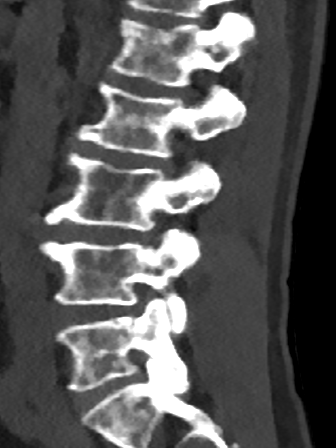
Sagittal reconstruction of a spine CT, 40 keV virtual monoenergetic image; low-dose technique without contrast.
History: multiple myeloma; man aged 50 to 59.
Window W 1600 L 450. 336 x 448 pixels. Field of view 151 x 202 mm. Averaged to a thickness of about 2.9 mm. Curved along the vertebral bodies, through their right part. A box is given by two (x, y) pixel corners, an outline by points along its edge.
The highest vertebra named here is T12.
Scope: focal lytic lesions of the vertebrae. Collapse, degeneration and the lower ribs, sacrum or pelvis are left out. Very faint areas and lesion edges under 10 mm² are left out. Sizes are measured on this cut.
Levels shown: T12 to L5.
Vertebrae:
T12: (128, 0)-(231, 16); L1: (111, 12)-(252, 86); L2: (77, 84)-(245, 157); L3: (45, 155)-(220, 257); L4: (41, 229)-(188, 333); L5: (57, 299)-(188, 393)
Recorded lesions:
Focal lytic lesion, 6 x 5 mm, at (123, 58)-(133, 68). 11 x 8 mm focal lytic lesion, in 2 parts (size of the first), (169, 33)-(188, 55) and (144, 53)-(162, 68). Focal lytic lesion, 29 x 21 mm, outline (113, 96) (121, 96) (140, 103) (150, 104) (156, 109) (165, 109) (163, 114) (156, 116) (154, 120) (150, 120) (147, 116) (144, 118) (143, 126) (156, 138) (156, 141) (149, 148) (124, 144) (122, 139) (127, 133) (132, 138) (136, 137) (134, 130) (140, 123) (135, 112) (129, 112) (124, 117) (124, 120) (120, 120) (123, 109) (117, 107). 27 x 20 mm focal lytic lesion, outline (101, 166) (109, 173) (127, 174) (122, 188) (116, 192) (129, 194) (125, 201) (124, 213) (129, 215) (126, 220) (113, 219) (119, 205) (116, 198) (106, 201) (102, 209) (102, 217) (94, 218) (85, 215) (89, 208) (86, 195) (95, 188) (90, 184) (90, 174). Focal lytic lesion, 11 x 7 mm, at (132, 175)-(153, 192). 25 x 16 mm focal lytic lesion, outline (116, 249) (124, 250) (121, 264) (123, 271) (127, 274) (126, 277) (118, 280) (103, 280) (97, 283) (99, 285) (85, 285) (75, 275) (79, 267) (77, 259) (81, 250) (89, 250) (91, 258) (96, 264) (101, 258). Focal lytic lesion, 14 x 7 mm, in 2 parts (size of the first), outline (111, 350) (114, 350) (116, 354) (116, 359) (110, 362) (112, 368) (103, 375) (95, 375) (95, 368) (100, 367) (99, 361) and (69, 334)-(76, 341).
Total: seven focal lytic lesions. The largest measures 29 x 21 mm.